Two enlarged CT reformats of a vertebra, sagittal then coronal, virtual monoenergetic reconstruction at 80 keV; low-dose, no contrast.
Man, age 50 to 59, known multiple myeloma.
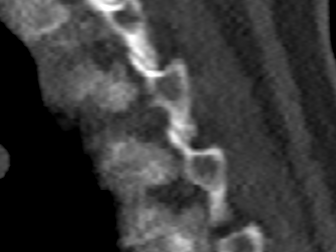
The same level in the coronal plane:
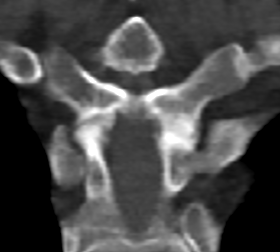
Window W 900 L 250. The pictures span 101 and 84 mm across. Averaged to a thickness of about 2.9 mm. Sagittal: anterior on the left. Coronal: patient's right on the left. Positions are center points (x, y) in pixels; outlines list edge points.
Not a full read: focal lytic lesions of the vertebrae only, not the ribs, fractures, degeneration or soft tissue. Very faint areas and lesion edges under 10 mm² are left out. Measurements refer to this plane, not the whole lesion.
Region: thoracic spine.
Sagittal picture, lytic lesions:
0.8 x 0.6 cm osteolytic lesion, at center (167, 89).
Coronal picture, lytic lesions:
0.8 x 0.6 cm osteolytic lesion, at center (77, 89).
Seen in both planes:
The lesion at center (167, 89) (sagittal) is the one at center (77, 89) (coronal): 8 mm front to back, 7 mm side to side, 6 mm tall.